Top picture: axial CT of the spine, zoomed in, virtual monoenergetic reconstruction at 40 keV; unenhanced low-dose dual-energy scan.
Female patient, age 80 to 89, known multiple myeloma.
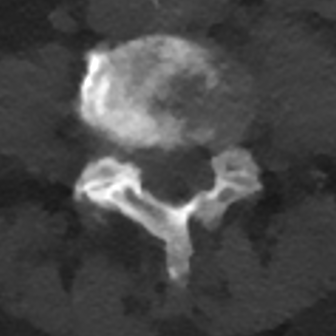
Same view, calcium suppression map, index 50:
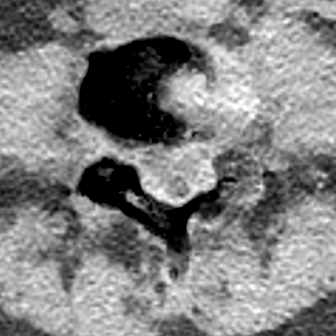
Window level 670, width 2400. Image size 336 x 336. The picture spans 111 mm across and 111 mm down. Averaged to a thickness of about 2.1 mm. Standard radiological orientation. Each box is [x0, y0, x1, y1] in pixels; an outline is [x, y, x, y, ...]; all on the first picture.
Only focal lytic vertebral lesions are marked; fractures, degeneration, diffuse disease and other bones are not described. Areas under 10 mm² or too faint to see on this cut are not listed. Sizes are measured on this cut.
Lumbar spine.
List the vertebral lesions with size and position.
No lytic lesion was outlined on this cut.